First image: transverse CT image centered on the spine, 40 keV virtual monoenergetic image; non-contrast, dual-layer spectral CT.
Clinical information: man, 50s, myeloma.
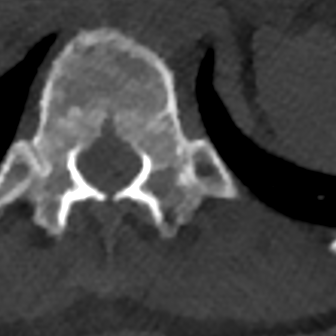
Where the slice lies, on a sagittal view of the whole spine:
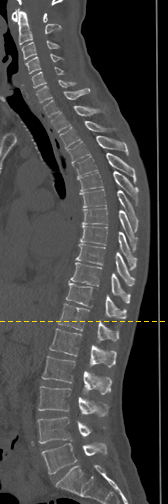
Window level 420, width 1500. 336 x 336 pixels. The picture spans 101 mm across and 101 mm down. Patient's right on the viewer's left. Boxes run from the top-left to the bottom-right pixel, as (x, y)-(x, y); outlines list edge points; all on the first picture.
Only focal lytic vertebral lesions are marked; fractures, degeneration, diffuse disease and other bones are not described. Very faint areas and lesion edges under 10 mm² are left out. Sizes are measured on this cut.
This is T12.
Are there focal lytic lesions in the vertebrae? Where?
7 by 4 mm focal osteolytic lesion, at (101, 119)-(115, 139).
Summary: one focal osteolytic lesion.